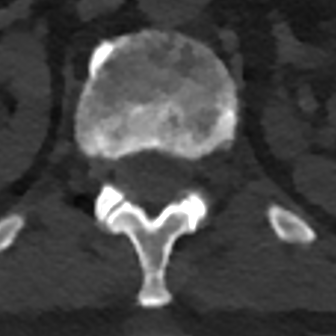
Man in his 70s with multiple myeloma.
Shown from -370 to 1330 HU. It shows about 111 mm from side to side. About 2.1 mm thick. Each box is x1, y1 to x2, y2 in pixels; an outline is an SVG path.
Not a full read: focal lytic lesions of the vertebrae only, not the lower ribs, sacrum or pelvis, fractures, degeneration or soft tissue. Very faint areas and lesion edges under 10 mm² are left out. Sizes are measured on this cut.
Spine CT, axial close-up, 40 keV virtual monoenergetic image; non-contrast, dual-layer spectral CT.
Thoracic and lumbar spine.
The slice cuts parts of T12 and L1.
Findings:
| Finding | Size | Location |
|---|---|---|
| lytic lesion | 10 by 7 mm | seen as 2 separate areas, of which the first was measured, outline M185 45L191 49L196 60L189 69L188 76H184L172 67V64L180 58L181 49Z and x1=161 y1=38 x2=173 y2=50 |